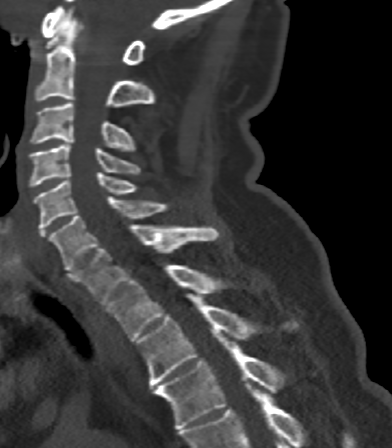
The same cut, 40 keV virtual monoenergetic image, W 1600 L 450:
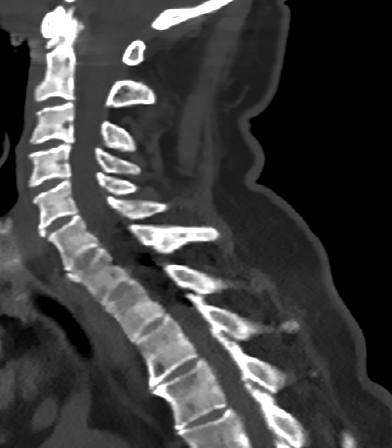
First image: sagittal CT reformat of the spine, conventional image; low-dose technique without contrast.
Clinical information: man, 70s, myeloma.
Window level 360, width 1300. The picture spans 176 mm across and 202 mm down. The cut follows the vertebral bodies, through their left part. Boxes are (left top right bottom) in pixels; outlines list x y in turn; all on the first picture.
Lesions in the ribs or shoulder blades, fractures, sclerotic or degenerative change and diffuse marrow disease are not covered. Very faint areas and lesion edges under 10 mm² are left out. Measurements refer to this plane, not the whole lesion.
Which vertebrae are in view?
Levels shown: C1 to T4.
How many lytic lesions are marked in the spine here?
One focal osteolytic lesion.
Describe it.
Focal osteolytic lesion, 6 mm, at (154 362 164 375).